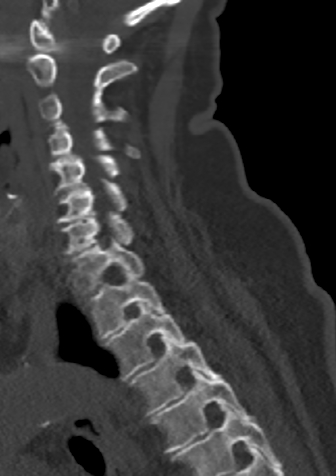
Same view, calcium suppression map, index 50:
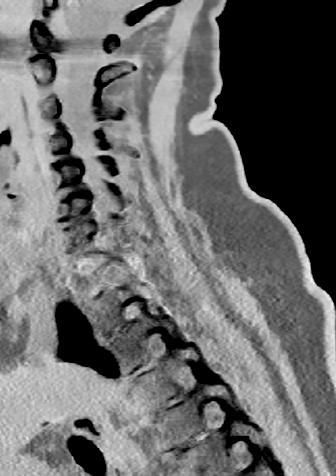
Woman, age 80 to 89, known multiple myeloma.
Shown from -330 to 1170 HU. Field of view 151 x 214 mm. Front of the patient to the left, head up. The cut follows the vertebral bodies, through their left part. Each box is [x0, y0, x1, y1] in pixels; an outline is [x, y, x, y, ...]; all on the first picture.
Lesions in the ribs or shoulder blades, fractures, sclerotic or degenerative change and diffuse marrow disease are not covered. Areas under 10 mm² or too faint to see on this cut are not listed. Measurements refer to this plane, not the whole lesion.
First image: spine CT, sagittal reformat, conventional reconstruction; low-dose technique without contrast.
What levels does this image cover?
Vertebrae in view: C1 to T7.
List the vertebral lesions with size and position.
- Lytic lesion, 6 x 4 mm, at [41, 98, 52, 110].